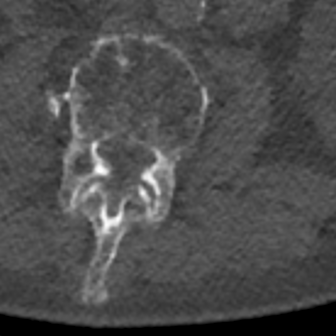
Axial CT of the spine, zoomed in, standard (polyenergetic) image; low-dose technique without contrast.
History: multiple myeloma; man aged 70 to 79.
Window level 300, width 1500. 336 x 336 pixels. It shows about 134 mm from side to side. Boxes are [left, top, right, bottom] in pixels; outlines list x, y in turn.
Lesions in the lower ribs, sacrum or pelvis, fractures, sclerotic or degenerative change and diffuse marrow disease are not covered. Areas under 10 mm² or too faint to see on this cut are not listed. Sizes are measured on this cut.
Lumbar spine.
Vertebra: [48, 34, 208, 221].
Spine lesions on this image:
[{"label": "focal lytic lesion", "size": "5.0 x 3.8 cm", "location": "outline [135, 41, 144, 48, 143, 69, 163, 52, 169, 68, 175, 65, 186, 73, 186, 78, 173, 87, 178, 94, 199, 87, 199, 109, 184, 120, 183, 140, 176, 133, 169, 135, 158, 129, 158, 110, 169, 101, 165, 95, 156, 99, 150, 110, 135, 111, 127, 101, 113, 101, 110, 92, 98, 125, 86, 128, 80, 124, 80, 115, 90, 107, 97, 88, 83, 86, 78, 75, 83, 68, 96, 72, 97, 59, 110, 46, 117, 74, 109, 88, 118, 89, 136, 64, 129, 56]"},
{"label": "focal lytic lesion", "size": "0.5 x 0.3 cm", "location": "[78, 159, 86, 169]"}]